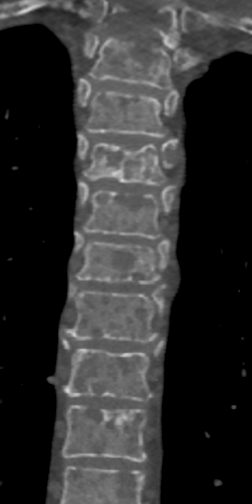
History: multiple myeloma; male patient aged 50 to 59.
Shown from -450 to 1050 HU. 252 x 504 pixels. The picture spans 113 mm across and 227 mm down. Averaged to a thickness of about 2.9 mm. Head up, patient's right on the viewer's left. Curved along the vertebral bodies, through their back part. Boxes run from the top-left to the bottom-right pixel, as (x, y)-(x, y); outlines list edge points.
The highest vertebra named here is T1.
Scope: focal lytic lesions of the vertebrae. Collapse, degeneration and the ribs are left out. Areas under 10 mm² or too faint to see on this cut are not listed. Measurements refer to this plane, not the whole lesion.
Spine CT, coronal reformat, conventional reconstruction; low-dose technique without contrast.
Vertebrae in view: T1 to T10.
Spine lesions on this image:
- Partly shown lytic lesion, in 4 parts, outline (106, 0) (169, 0) (157, 9) (170, 16) (168, 31) (158, 26) (152, 28) (163, 44) (151, 44) (151, 50) (158, 54) (148, 67) (150, 79) (139, 81) (134, 77) (142, 72) (143, 65) (132, 53) (132, 41) (109, 35) (100, 44) (97, 29) (101, 27) (97, 26) (77, 41) (83, 44) (80, 50) (70, 50) (50, 30) (57, 25) (56, 17) (66, 23) (94, 17) (100, 25) (108, 13), (71, 0)-(86, 8), (108, 59)-(120, 65) and (93, 2)-(102, 10).
- 8 mm lytic lesion, at (97, 91)-(110, 106).
- 13 mm lytic lesion, in 2 parts (size of the first), outline (98, 147) (102, 147) (107, 151) (120, 152) (122, 158) (118, 162) (119, 165) (106, 166) (108, 157) (105, 154) (95, 154) and (125, 161)-(137, 168).
- 17 mm lytic lesion, at (116, 194)-(152, 210).
- 15 mm lytic lesion, in 2 parts (size of the first), outline (106, 250) (125, 251) (131, 253) (135, 257) (131, 268) (127, 271) (128, 273) (124, 278) (119, 278) (117, 276) (126, 272) (112, 266) (110, 254) (105, 251) and (131, 273)-(148, 279).
- 5 mm lytic lesion, in 2 parts (size of the first), (91, 327)-(101, 337) and (80, 316)-(88, 328).
- 13 mm lytic lesion, at (134, 308)-(147, 336).
- 18 mm lytic lesion, in 2 parts (size of the first), outline (93, 356) (98, 356) (98, 358) (92, 360) (92, 365) (96, 368) (96, 375) (89, 376) (85, 380) (85, 390) (78, 390) (74, 382) (78, 375) (78, 369) (85, 360) and (93, 383)-(106, 393).
- 9 mm lytic lesion, at (115, 357)-(129, 374).
- 11 mm lytic lesion, in 4 parts (size of the first), (124, 413)-(142, 432), (91, 443)-(105, 452), (85, 412)-(100, 420) and (106, 421)-(114, 428).
- 6 mm lytic lesion, at (69, 470)-(81, 480).
- 13 mm lytic lesion, at (117, 470)-(135, 497).